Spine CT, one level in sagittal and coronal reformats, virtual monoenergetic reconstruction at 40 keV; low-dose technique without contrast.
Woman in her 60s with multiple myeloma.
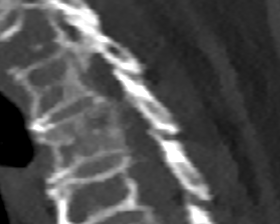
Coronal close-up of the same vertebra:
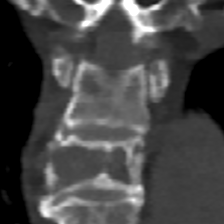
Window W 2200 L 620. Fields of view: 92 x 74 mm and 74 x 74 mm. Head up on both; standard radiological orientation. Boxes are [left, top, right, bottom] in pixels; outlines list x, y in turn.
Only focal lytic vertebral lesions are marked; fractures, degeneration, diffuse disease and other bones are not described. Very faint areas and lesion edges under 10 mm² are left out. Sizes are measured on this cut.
The pictures show the thoracic spine.
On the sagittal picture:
- Lytic lesion, 1.6 x 1.3 cm, outline [30, 8, 44, 12, 45, 19, 53, 30, 51, 46, 37, 43, 28, 50, 13, 48, 8, 42, 25, 25, 25, 12].
- Lytic lesion, 1.7 x 1.2 cm, outline [53, 63, 63, 68, 62, 75, 54, 81, 55, 85, 62, 88, 62, 98, 43, 111, 40, 101, 44, 93, 51, 91, 51, 86, 31, 84, 28, 76, 33, 70, 47, 69].
- Lytic lesion, 0.6 x 0.4 cm, at [60, 144, 74, 160].
- Lytic lesion, 0.8 x 0.5 cm, at [87, 113, 107, 130].
- Lytic lesion, partly visible, outline [118, 174, 124, 175, 122, 186, 124, 197, 113, 204, 95, 209, 80, 223, 75, 223, 69, 214, 72, 194, 87, 184, 103, 182].
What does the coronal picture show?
- Lytic lesion, 0.8 x 0.6 cm, outline [88, 75, 92, 76, 103, 90, 98, 96, 82, 90, 82, 78].
- Lytic lesion, 0.5 x 0.3 cm, at [125, 86, 135, 100].
- Lytic lesion, 2.7 x 1.3 cm, outline [70, 146, 104, 152, 122, 149, 128, 169, 128, 181, 113, 178, 110, 173, 100, 171, 89, 178, 80, 178, 69, 184, 61, 183, 55, 171, 52, 154].
- Lytic lesion, partly visible, at [106, 207, 125, 223].
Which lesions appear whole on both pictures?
Sagittal [60, 144, 74, 160] matches coronal [125, 86, 135, 100]; AP 5 mm, transverse 3 mm, craniocaudal 5 mm.
Sagittal [87, 113, 107, 130] matches coronal [82, 75, 103, 96]; AP 7 mm, transverse 7 mm, craniocaudal 7 mm.